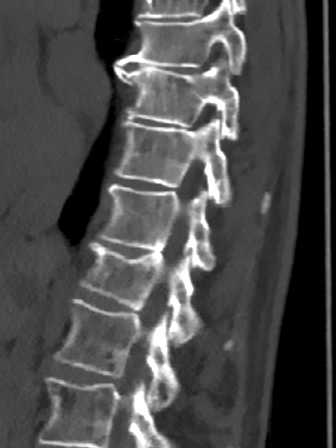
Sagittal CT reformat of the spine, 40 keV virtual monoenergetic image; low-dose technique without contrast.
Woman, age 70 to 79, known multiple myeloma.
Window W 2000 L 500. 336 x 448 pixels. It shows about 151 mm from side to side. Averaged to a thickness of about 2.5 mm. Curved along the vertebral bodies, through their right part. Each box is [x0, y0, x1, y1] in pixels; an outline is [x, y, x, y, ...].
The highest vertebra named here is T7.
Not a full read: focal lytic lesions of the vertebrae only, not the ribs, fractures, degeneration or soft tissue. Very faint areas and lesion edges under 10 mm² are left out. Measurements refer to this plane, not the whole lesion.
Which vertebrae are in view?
Levels shown: T7 to L2.
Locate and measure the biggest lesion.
1.2 x 0.8 cm osteolytic lesion, outline [61, 388, 67, 388, 69, 391, 74, 392, 76, 396, 75, 403, 72, 406, 72, 412, 70, 413, 61, 414, 60, 412, 62, 397, 59, 392].
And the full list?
- 0.5 x 0.4 cm osteolytic lesion, at [178, 79, 188, 87].
- 0.7 x 0.5 cm osteolytic lesion, at [139, 139, 151, 152].
- 1.2 x 0.8 cm osteolytic lesion, outline [61, 388, 67, 388, 69, 391, 74, 392, 76, 396, 75, 403, 72, 406, 72, 412, 70, 413, 61, 414, 60, 412, 62, 397, 59, 392].
- 0.6 x 0.3 cm osteolytic lesion, in 2 parts (size of the first), [99, 402, 108, 412] and [86, 417, 92, 433].